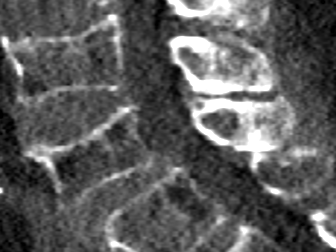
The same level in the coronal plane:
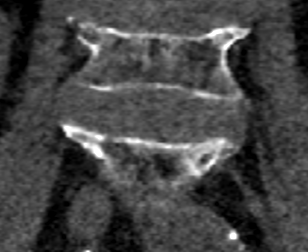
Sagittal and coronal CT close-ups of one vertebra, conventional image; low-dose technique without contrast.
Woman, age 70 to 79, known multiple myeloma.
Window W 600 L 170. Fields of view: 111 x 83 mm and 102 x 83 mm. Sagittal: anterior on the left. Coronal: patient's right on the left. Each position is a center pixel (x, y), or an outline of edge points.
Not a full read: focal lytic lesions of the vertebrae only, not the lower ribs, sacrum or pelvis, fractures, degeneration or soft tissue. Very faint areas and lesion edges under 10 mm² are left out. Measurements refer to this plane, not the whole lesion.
The pictures show the lumbar spine.
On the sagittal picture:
6 x 5 mm focal lytic lesion, at center (116, 131). 15 x 7 mm focal lytic lesion, outline (170, 188) (188, 189) (192, 196) (206, 208) (207, 213) (204, 218) (194, 221) (182, 205) (171, 200) (167, 195) (167, 190).
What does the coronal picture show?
16 x 11 mm focal lytic lesion, at center (199, 63). 8 x 4 mm focal lytic lesion, at center (164, 162).